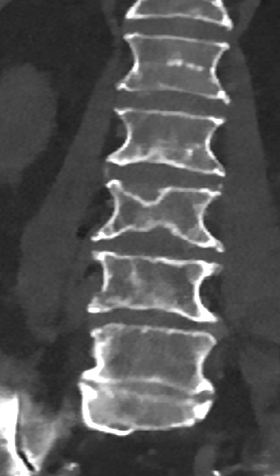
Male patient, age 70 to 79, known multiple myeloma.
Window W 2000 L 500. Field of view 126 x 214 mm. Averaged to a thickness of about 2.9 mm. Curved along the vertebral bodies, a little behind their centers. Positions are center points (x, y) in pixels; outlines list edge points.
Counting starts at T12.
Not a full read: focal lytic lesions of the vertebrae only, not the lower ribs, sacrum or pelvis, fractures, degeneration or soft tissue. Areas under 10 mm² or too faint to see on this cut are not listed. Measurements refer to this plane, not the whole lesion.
Coronal CT reformat of the spine, monoenergetic 40 keV image; low-dose technique without contrast.
Vertebrae in view: T12 to L5.
Spine lesions on this image:
- 11 x 8 mm lytic lesion, in 2 parts (size of the first), center (129, 211) and center (117, 224).
- 24 x 9 mm lytic lesion, in 2 parts (size of the first), outline (165, 267) (185, 267) (185, 276) (192, 286) (191, 303) (194, 307) (192, 311) (190, 310) (190, 305) (188, 303) (181, 305) (177, 302) (171, 277) (165, 270) and outline (113, 267) (117, 269) (122, 277) (123, 276) (122, 281) (131, 285) (133, 289) (132, 293) (128, 293) (126, 296) (118, 294) (106, 296) (106, 293) (114, 291) (110, 282) (114, 275).